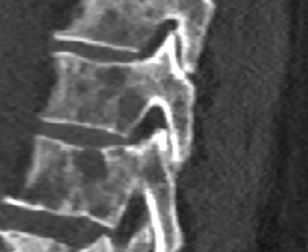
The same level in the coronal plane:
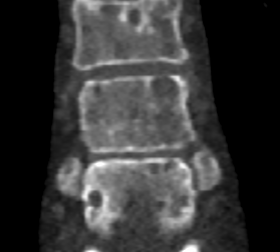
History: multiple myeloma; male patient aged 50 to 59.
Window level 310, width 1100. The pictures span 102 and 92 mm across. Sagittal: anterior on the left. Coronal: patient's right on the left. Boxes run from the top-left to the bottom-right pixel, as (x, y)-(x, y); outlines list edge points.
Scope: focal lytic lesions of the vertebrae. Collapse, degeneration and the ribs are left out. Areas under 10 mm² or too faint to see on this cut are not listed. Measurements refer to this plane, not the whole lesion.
Spine CT, one level in sagittal and coronal reformats, standard (polyenergetic) image; low-dose technique without contrast.
Region: thoracic spine.
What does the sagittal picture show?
| Finding | Size | Location |
|---|---|---|
| lytic lesion | 5 x 4 mm | (114, 29)-(127, 42) |
| lytic lesion | 22 x 13 mm | seen as 2 separate areas, of which the first was measured, outline (114, 67) (127, 69) (119, 92) (136, 88) (142, 97) (139, 112) (123, 131) (117, 127) (119, 97) (114, 95) (101, 99) (99, 93) (107, 85) (96, 76) (99, 69) and (75, 81)-(86, 92) |
| lytic lesion | 17 x 8 mm | outline (41, 181) (50, 186) (53, 194) (61, 188) (67, 190) (67, 193) (54, 206) (48, 205) (41, 198) (28, 200) (15, 195) (19, 189) (29, 188) |
| lytic lesion | 13 x 9 mm | (73, 149)-(107, 182) |
| lytic lesion | 7 x 4 mm | (90, 203)-(110, 217) |
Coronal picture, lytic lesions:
| Finding | Size | Location |
|---|---|---|
| lytic lesion | 14 x 6 mm | seen as 3 separate areas, of which the first was measured, outline (154, 16) (170, 21) (173, 34) (169, 40) (175, 47) (170, 55) (162, 52) (165, 39) (153, 24), (115, 42)-(128, 58) and (129, 9)-(137, 24) |
| lytic lesion | 23 x 10 mm | (153, 76)-(187, 144) |
| lytic lesion | 5 x 3 mm | (91, 192)-(99, 206) |